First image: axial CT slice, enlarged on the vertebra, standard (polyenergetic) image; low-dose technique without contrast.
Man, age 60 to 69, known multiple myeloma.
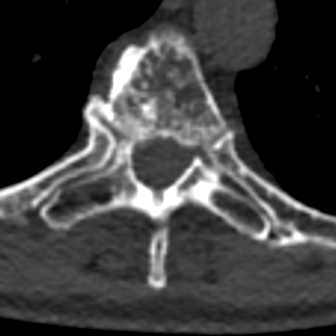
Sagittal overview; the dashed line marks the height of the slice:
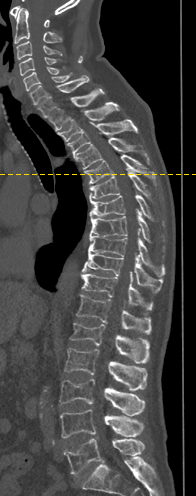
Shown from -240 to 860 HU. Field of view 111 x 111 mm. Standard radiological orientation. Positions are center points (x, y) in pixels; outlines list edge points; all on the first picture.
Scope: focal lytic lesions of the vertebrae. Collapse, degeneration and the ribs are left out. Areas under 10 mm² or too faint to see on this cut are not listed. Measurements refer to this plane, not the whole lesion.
The slice cuts parts of T5 and T6.
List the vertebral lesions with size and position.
[{"label": "lytic lesion", "size": "2.6 x 1.4 cm", "location": "outline (151, 53) (160, 59) (172, 53) (178, 61) (183, 59) (189, 61) (189, 69) (183, 75) (176, 67) (168, 70) (166, 75) (177, 89) (192, 84) (204, 93) (204, 110) (197, 117) (191, 117) (187, 112) (196, 107) (194, 100) (176, 105) (175, 93) (172, 89) (164, 88) (160, 91) (149, 84) (147, 78) (152, 77) (161, 66) (159, 59) (153, 63) (149, 60)"}]